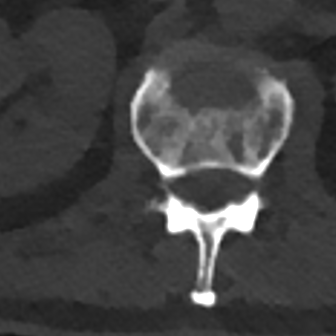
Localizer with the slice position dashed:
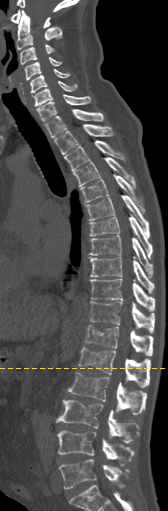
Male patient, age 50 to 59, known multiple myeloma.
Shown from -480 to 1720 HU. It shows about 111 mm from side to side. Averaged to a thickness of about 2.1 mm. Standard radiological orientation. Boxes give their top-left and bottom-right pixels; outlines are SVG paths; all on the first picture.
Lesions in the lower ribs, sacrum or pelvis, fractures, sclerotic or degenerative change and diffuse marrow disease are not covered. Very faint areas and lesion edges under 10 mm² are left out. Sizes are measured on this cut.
Top picture: axial CT slice, enlarged on the vertebra, monoenergetic 40 keV image; low-dose, no contrast.
The slice passes through L1.
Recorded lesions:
9 x 4 mm focal osteolytic lesion, seen as 2 separate areas, of which the first was measured, x1=139 y1=103 x2=150 y2=130 and x1=160 y1=120 x2=176 y2=135. Focal osteolytic lesion, 8 x 5 mm, at x1=180 y1=142 x2=196 y2=164. Focal osteolytic lesion, 10 x 5 mm, at x1=226 y1=131 x2=242 y2=162. Focal osteolytic lesion, 17 x 4 mm, outline M273 108L279 111L280 122L271 132L268 152L260 156L263 130L269 123Z.
Summary: four focal osteolytic lesions. The largest measures 17 x 4 mm.